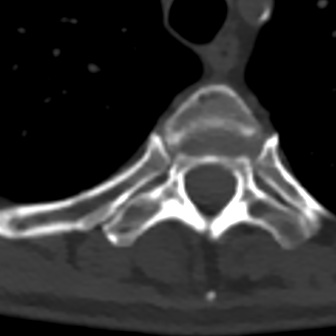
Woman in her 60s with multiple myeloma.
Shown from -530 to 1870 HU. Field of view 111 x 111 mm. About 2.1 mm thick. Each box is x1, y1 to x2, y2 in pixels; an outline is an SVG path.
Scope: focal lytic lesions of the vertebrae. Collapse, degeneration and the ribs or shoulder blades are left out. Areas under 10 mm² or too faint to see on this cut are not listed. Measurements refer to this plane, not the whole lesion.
Transverse CT image centered on the spine, virtual monoenergetic reconstruction at 40 keV; non-contrast, dual-layer spectral CT.
The slice lies in the thoracic spine.
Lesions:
Focal osteolytic lesion, 7 mm, at x1=199 y1=94 x2=220 y2=103.